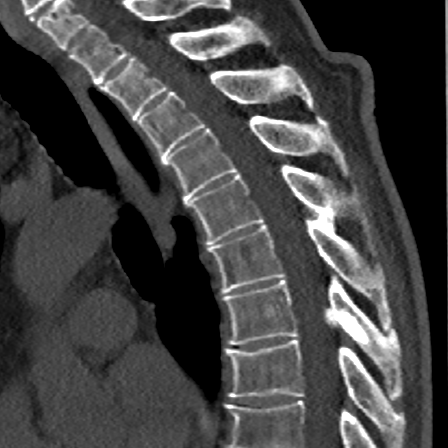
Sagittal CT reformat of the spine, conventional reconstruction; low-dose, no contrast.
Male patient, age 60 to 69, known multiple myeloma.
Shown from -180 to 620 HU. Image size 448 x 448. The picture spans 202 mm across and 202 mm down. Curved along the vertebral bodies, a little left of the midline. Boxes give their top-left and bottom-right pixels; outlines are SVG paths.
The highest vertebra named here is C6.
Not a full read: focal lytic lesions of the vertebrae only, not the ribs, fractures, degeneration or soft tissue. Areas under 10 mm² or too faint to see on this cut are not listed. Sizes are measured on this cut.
The image shows C6 to T9.
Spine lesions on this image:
8 x 5 mm osteolytic lesion, at x1=79 y1=42 x2=93 y2=54.
11 x 6 mm osteolytic lesion, at x1=170 y1=100 x2=191 y2=114.
12 x 5 mm osteolytic lesion, at x1=223 y1=258 x2=237 y2=283.
10 x 4 mm osteolytic lesion, at x1=241 y1=245 x2=251 y2=264.
8 x 6 mm osteolytic lesion, at x1=238 y1=428 x2=253 y2=443.